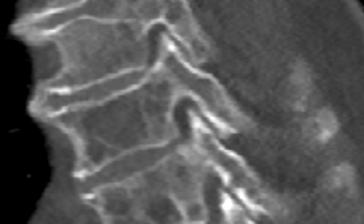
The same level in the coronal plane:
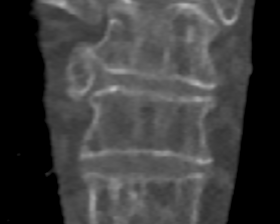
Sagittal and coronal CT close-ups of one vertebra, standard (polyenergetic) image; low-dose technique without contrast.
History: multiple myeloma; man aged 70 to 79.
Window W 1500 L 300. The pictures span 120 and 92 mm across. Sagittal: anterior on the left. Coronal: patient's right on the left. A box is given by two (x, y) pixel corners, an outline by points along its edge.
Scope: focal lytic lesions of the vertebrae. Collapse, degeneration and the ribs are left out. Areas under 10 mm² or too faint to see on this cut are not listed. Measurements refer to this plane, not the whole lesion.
Region: thoracic spine.
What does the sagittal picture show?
Focal osteolytic lesion, 18 x 13 mm, outline (95, 108) (106, 109) (100, 123) (102, 126) (112, 125) (123, 131) (123, 137) (118, 140) (111, 140) (100, 135) (95, 137) (105, 147) (102, 157) (96, 161) (89, 155) (90, 142) (83, 126) (83, 114); attenuation near -10 HU. 6 x 4 mm focal osteolytic lesion, at (145, 101)-(161, 114). Partly shown focal osteolytic lesion, in 3 parts, (145, 197)-(176, 223), (107, 200)-(129, 214) and (115, 217)-(137, 223); attenuation near -30 HU.
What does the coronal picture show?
8 x 7 mm focal osteolytic lesion, at (110, 20)-(133, 41). 10 x 6 mm focal osteolytic lesion, in 2 parts (size of the first), (171, 42)-(189, 73) and (173, 15)-(186, 35). Focal osteolytic lesion, 10 x 6 mm, at (109, 106)-(132, 135); attenuation near -20 HU. 15 x 7 mm focal osteolytic lesion, in 2 parts (size of the first), (161, 107)-(189, 150) and (143, 107)-(151, 138); attenuation near -20 HU. Partly shown focal osteolytic lesion, at (99, 185)-(112, 223). Focal osteolytic lesion, 9 x 7 mm, at (148, 182)-(174, 204); attenuation near -50 HU.
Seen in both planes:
Sagittal (145, 101)-(161, 114) matches coronal (109, 106)-(132, 135); AP 5 mm, transverse 8 mm, craniocaudal 10 mm.